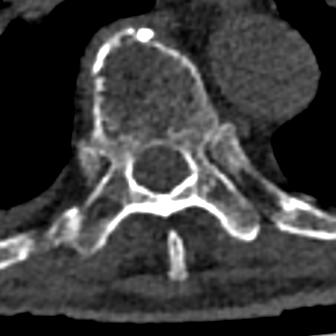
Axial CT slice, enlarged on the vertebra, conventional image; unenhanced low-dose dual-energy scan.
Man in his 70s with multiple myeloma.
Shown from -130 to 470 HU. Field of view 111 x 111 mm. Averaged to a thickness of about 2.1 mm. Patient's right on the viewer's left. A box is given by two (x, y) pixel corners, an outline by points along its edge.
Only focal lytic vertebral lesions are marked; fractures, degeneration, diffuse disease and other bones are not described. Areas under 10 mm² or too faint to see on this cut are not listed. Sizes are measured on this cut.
The slice lies in the thoracic spine.
The slice cuts parts of T8 and T9.
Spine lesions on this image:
24 mm focal lytic lesion, seen as 2 separate areas, of which the first was measured, outline (125, 44) (142, 44) (158, 51) (152, 89) (142, 99) (107, 101) (103, 95) (106, 79) (100, 72) (106, 64) (107, 55) and outline (128, 112) (134, 116) (134, 119) (130, 121) (134, 131) (121, 132) (114, 138) (109, 137) (106, 131) (113, 132) (121, 118).
In all, one focal lytic lesion on this image.